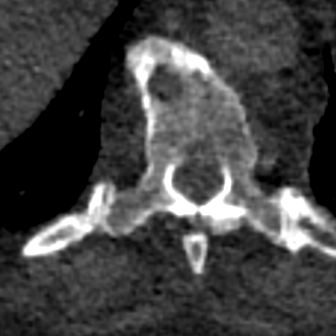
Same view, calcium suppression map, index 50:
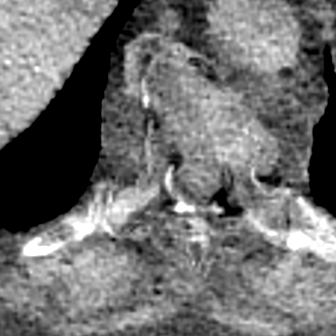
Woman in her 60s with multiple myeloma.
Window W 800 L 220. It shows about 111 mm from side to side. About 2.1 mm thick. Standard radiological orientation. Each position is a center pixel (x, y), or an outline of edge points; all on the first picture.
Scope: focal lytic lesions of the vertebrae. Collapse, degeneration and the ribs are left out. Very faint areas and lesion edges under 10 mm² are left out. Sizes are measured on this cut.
Top picture: spine CT, axial close-up, conventional reconstruction; non-contrast, dual-layer spectral CT.
Thoracic spine.
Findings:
[{"label": "lytic lesion", "size": "12 mm", "location": "center (165, 83)", "density": "about 20 HU inside"},
{"label": "lytic lesion", "size": "9 mm", "location": "center (234, 134)"}]